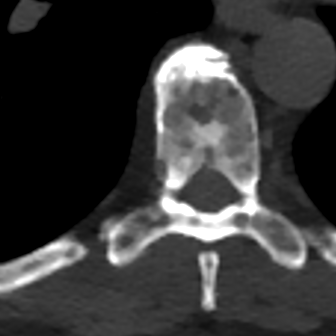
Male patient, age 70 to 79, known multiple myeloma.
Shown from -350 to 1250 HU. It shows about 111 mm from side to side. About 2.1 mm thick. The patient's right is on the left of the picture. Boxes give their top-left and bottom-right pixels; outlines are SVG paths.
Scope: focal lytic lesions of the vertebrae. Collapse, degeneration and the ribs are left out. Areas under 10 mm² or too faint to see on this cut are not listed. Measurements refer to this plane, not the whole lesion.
Axial CT slice, enlarged on the vertebra, virtual monoenergetic reconstruction at 40 keV; low-dose, no contrast.
Thoracic spine.
The vertebra's cross-section is at x1=107 y1=44 x2=307 y2=265.
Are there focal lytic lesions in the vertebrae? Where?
| Label | Size on this cut | Position |
|---|---|---|
| osteolytic lesion | 5 x 3 mm | x1=157 y1=160 x2=165 y2=173 |
| osteolytic lesion | 10 x 7 mm | x1=185 y1=103 x2=212 y2=123 |